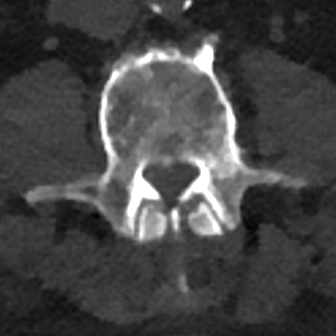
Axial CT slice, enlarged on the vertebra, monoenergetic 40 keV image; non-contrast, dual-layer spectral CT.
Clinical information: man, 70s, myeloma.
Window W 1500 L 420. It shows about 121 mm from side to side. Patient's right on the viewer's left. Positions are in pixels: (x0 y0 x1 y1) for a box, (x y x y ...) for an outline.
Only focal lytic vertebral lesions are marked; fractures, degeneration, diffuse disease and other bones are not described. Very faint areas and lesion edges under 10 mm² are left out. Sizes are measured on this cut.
The slice lies in the lumbar spine.
Levels in the slice: L2 and L3.
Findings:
11 mm focal lytic lesion, at (107 180 125 208). Focal lytic lesion, 15 mm, seen as 2 separate areas, of which the first was measured, (110 89 130 131) and outline (136 126 144 135 139 138 127 154 123 152 119 154 115 148 115 141 119 140 122 145 127 145 129 142 123 134 127 129). Focal lytic lesion, 11 mm, at (194 91 223 112).
Total: three focal lytic lesions. The largest measures 15 mm.